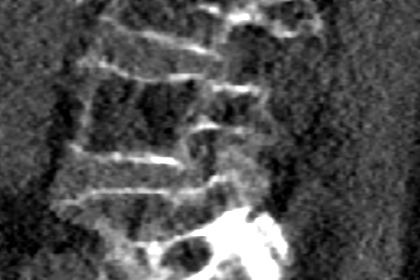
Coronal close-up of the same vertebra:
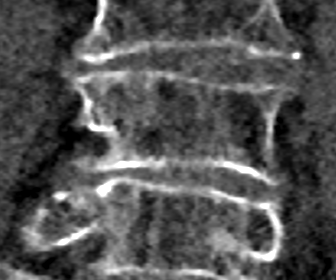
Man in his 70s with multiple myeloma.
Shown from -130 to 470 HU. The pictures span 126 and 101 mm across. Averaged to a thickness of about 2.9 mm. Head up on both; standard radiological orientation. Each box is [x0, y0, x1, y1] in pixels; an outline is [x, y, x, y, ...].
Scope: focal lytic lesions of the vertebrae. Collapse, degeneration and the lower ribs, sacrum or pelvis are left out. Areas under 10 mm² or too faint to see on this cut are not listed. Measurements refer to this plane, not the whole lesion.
Sagittal and coronal CT close-ups of one vertebra, standard (polyenergetic) image; low-dose technique without contrast.
Region: lumbar spine.
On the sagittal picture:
Partly shown focal osteolytic lesion, outline [129, 0, 230, 0, 223, 6, 214, 2, 183, 3, 175, 7, 167, 5, 171, 12, 167, 14, 169, 18, 165, 22, 129, 22, 122, 17, 125, 8, 122, 4].
11 x 5 mm focal osteolytic lesion, at [92, 86, 110, 123].
23 x 15 mm focal osteolytic lesion, at [138, 81, 195, 146].
Partly shown focal osteolytic lesion, at [109, 266, 120, 279].
11 x 5 mm focal osteolytic lesion, outline [136, 200, 143, 200, 147, 205, 140, 217, 139, 227, 133, 234, 129, 234, 125, 219, 131, 214].
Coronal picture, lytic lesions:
Partly shown focal osteolytic lesion, outline [117, 0, 146, 0, 147, 7, 154, 13, 180, 14, 186, 7, 179, 0, 255, 0, 257, 7, 247, 16, 248, 22, 226, 22, 219, 32, 114, 34, 111, 22, 130, 24, 140, 20, 132, 12, 119, 12].
24 x 9 mm focal osteolytic lesion, outline [233, 93, 249, 94, 259, 109, 260, 133, 256, 141, 264, 166, 255, 166, 247, 151, 241, 146, 240, 128, 234, 123, 229, 106, 228, 98].
11 x 7 mm focal osteolytic lesion, at [159, 217, 183, 250].
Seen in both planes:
The lesion at [138, 81, 195, 146] (sagittal) is the one at [228, 93, 265, 166] (coronal): 17 mm front to back, 11 mm side to side, 22 mm tall.